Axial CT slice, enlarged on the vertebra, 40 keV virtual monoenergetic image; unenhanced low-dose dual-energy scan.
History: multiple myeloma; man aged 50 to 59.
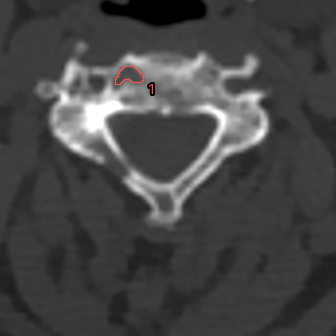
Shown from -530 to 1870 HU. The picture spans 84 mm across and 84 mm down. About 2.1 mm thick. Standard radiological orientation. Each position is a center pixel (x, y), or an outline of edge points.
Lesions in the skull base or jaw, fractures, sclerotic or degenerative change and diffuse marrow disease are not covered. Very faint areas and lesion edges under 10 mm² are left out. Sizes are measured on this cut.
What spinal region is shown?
Region: cervical spine.
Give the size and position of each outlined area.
1. 7 x 4 mm focal lytic lesion, at center (129, 75).